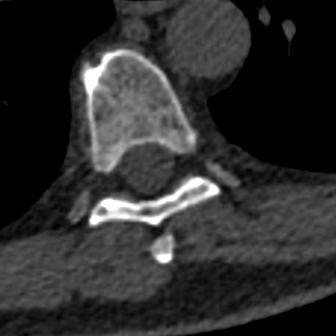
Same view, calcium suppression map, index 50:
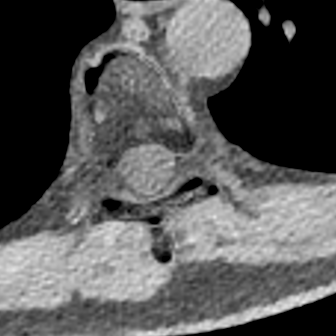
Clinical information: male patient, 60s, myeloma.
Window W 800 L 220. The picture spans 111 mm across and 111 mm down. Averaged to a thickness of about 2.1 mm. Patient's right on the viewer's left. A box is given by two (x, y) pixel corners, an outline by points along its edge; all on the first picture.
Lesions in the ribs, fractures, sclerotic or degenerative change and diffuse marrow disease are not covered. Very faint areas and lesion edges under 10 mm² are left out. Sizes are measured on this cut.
First image: spine CT, axial close-up, conventional reconstruction; unenhanced low-dose dual-energy scan.
The slice lies in the thoracic spine.
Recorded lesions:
No lytic lesion is recorded on this cut.